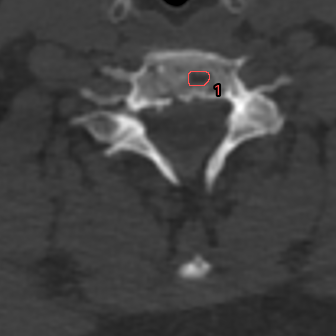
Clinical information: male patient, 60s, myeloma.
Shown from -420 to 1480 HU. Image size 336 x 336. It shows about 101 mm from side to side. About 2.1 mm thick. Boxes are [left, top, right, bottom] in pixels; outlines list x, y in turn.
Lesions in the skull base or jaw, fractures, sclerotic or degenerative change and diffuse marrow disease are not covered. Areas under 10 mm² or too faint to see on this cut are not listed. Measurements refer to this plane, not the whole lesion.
Axial CT of the spine, zoomed in, standard (polyenergetic) image; non-contrast, dual-layer spectral CT.
Region: cervical spine.
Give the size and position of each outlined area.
1. 6 by 4 mm focal osteolytic lesion, at [189, 72, 208, 84].